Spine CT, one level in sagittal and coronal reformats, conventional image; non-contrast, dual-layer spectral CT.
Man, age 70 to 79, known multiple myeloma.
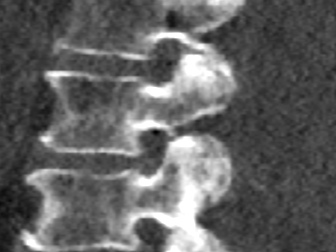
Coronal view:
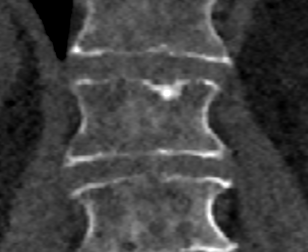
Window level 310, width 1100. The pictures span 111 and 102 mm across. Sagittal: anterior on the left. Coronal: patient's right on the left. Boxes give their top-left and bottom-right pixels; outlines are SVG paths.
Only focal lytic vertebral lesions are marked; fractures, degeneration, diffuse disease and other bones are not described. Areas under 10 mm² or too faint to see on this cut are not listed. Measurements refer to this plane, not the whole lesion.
The pictures show the thoracic and lumbar spine.
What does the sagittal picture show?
Osteolytic lesion, 8 by 5 mm, at x1=169 y1=15 x2=191 y2=30.
Osteolytic lesion, 12 by 5 mm, at x1=80 y1=81 x2=114 y2=95.
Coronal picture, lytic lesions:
- Osteolytic lesion, 7 by 4 mm, seen as 2 separate areas, of which the first was measured, x1=92 y1=187 x2=113 y2=199 and x1=99 y1=208 x2=118 y2=218.